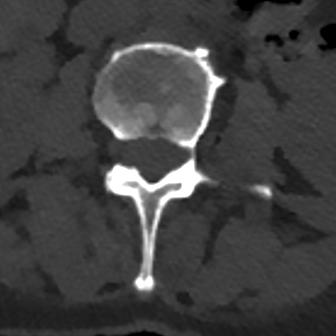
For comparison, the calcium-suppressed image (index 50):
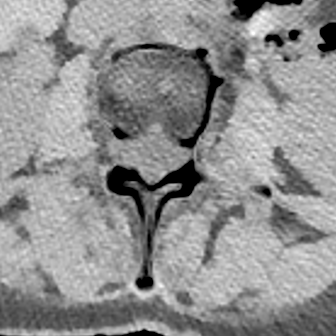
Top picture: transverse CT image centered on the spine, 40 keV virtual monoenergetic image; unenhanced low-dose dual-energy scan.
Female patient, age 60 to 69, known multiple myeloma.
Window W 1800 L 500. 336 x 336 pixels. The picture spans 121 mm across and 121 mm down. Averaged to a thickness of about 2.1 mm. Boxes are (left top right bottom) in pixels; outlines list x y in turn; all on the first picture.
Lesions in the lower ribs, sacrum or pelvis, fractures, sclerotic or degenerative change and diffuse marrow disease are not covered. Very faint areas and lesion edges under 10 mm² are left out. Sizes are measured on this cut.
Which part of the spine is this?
Lumbar spine.
The slice passes through L3.
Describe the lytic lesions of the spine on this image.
No focal lytic lesion is marked on this image.